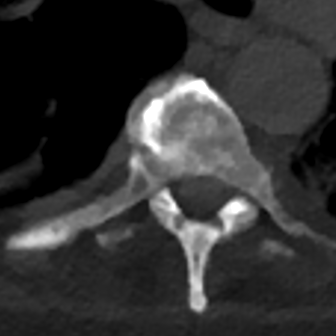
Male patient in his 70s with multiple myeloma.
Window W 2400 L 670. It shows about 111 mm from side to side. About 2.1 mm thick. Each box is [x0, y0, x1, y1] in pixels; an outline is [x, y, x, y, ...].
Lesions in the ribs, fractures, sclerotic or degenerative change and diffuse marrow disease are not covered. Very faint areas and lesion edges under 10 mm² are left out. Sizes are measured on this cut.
Axial CT slice, enlarged on the vertebra, 40 keV virtual monoenergetic image; non-contrast, dual-layer spectral CT.
Thoracic spine.
The vertebra's cross-section is at [134, 78, 258, 311].
Spine lesions on this image:
No lytic lesion is recorded on this cut.